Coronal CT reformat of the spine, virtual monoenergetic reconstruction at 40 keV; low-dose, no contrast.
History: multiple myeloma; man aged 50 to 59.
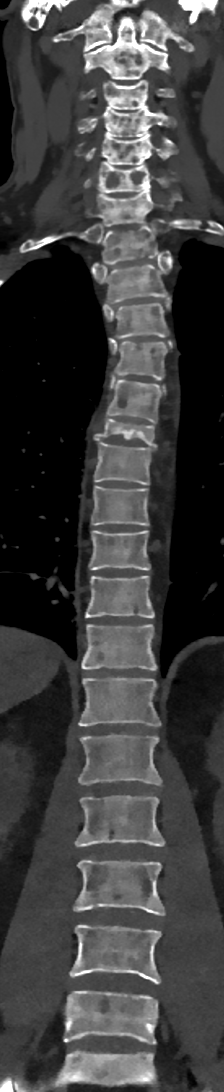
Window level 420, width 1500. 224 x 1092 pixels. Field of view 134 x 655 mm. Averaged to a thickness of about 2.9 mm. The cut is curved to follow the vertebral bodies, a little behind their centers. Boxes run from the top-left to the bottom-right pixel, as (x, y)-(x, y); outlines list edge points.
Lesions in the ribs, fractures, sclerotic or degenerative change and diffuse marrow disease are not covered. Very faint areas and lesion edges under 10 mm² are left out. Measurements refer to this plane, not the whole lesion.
Levels shown: C1 to L5.
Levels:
C1: (53, 12)-(193, 50)
C2: (83, 20)-(168, 79)
C3: (80, 80)-(175, 109)
C4: (77, 106)-(168, 136)
C5: (76, 135)-(176, 164)
C6: (83, 162)-(175, 193)
C7: (89, 189)-(181, 226)
T1: (103, 225)-(157, 264)
T2: (108, 265)-(166, 303)
T3: (115, 303)-(168, 338)
T4: (114, 341)-(167, 379)
T5: (108, 380)-(160, 421)
T6: (95, 419)-(154, 445)
T7: (94, 442)-(150, 483)
T8: (91, 486)-(149, 524)
T9: (88, 531)-(150, 569)
T10: (85, 576)-(154, 617)
T11: (81, 625)-(157, 669)
T12: (78, 678)-(160, 725)
L1: (78, 735)-(161, 784)
L2: (75, 797)-(165, 846)
L3: (73, 860)-(165, 914)
L4: (69, 925)-(160, 983)
L5: (64, 991)-(159, 1043)
Findings:
| Label | Size on this cut | Position |
|---|---|---|
| lytic lesion | 7 by 4 mm | in 2 parts (size of the first), (135, 55)-(141, 65) and (119, 59)-(128, 67) |
| lytic lesion | 4 by 3 mm | (132, 157)-(137, 163) |
| lytic lesion | 10 by 8 mm | in 2 parts (size of the first), (106, 173)-(118, 186) and (130, 172)-(144, 184) |
| lytic lesion | 15 by 6 mm | (150, 270)-(162, 292) |
| lytic lesion | 12 by 7 mm | (116, 320)-(132, 334) |
| lytic lesion | 7 by 5 mm | (151, 307)-(159, 316) |
| lytic lesion | 8 by 6 mm | (117, 395)-(126, 407) |
| lytic lesion | 7 by 4 mm | (108, 424)-(116, 432) |
| lytic lesion | 6 by 4 mm | (99, 495)-(105, 505) |
| lytic lesion | 6 by 4 mm | (108, 536)-(115, 544) |
| lytic lesion | 6 by 5 mm | (135, 535)-(144, 543) |
| lytic lesion | 5 by 2 mm | (134, 606)-(137, 614) |
| lytic lesion | 12 by 6 mm | (88, 814)-(98, 833) |
| lytic lesion | 17 by 7 mm | (86, 865)-(100, 890) |
| lytic lesion | 6 by 5 mm | (112, 892)-(121, 899) |
| lytic lesion | 12 by 5 mm | (142, 878)-(150, 896) |
| lytic lesion | 7 by 5 mm | (87, 930)-(97, 937) |
| lytic lesion | 12 by 6 mm | (99, 995)-(110, 1013) |